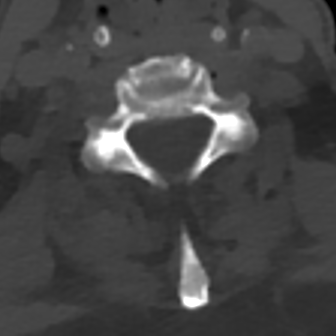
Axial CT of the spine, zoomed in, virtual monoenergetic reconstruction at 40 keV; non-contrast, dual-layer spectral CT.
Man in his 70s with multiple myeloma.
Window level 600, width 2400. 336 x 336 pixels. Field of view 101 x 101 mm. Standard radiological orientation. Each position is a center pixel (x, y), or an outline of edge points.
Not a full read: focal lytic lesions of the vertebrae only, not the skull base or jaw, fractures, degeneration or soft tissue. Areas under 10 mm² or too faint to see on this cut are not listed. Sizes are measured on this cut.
The slice lies in the cervical spine.
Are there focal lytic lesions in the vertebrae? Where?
No focal lytic lesion is marked on this image.